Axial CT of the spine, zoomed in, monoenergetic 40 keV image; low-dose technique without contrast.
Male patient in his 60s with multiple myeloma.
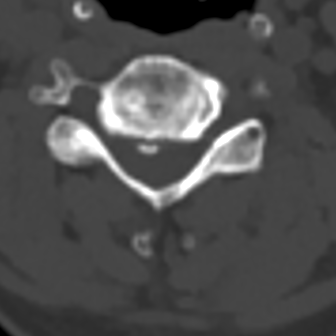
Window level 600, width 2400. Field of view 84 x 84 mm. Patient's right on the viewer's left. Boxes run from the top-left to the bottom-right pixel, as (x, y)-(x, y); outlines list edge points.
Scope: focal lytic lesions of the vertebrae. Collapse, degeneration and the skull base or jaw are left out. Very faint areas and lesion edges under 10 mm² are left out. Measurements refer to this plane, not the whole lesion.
The slice lies in the cervical spine.
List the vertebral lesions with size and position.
No lytic lesion was outlined on this cut.